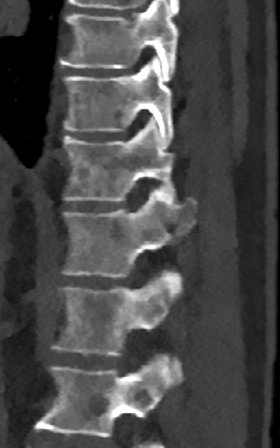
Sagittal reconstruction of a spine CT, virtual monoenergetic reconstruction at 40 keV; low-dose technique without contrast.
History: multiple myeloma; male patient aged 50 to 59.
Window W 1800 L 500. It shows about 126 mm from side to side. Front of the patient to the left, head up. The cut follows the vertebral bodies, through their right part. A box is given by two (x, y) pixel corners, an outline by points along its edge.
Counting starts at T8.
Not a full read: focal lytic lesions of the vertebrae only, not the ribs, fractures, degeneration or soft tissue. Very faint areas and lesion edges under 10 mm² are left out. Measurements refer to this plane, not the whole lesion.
Levels shown: T8 to L2.
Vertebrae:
T8: (69, 0)-(178, 13); T9: (62, 0)-(176, 79); T10: (62, 57)-(172, 146); T11: (62, 120)-(174, 202); T12: (62, 189)-(196, 277); L1: (53, 272)-(181, 354); L2: (36, 355)-(181, 447)
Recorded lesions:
| Finding | Size | Location |
|---|---|---|
| lytic lesion | 5 mm | (78, 169)-(87, 179) |
| lytic lesion | 21 mm | outline (129, 156) (137, 156) (146, 159) (149, 162) (142, 164) (133, 170) (125, 167) (117, 167) (113, 170) (115, 178) (112, 178) (110, 172) (103, 166) (114, 158) |
| lytic lesion | 9 mm | (110, 221)-(123, 239) |
| lytic lesion | 14 mm | (83, 393)-(107, 420) |